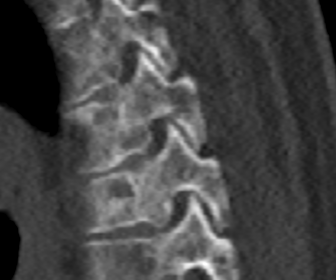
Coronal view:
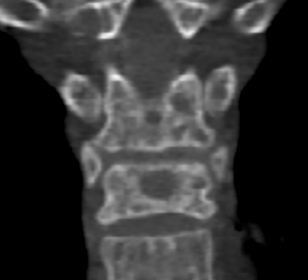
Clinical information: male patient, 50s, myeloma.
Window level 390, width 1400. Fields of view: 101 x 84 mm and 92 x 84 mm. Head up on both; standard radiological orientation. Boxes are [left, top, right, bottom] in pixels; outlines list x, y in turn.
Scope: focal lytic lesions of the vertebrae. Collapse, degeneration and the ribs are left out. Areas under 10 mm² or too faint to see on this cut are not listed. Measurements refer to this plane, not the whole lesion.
Two enlarged CT reformats of a vertebra, sagittal then coronal, conventional reconstruction; unenhanced low-dose dual-energy scan.
The pictures show the thoracic spine.
Centered on T5. Also in view: T3, T4, T6 and T7.
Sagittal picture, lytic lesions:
Focal lytic lesion, 6 mm, at [112, 181, 131, 196]. Focal lytic lesion, 10 mm, at [123, 245, 153, 276]; about 60 HU inside.
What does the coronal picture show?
Focal lytic lesion, 7 mm, at [173, 93, 190, 114]. 4 mm focal lytic lesion, at [194, 129, 207, 140]. 11 mm focal lytic lesion, at [140, 171, 175, 198]; about 80 HU inside. Focal lytic lesion, 4 mm, at [192, 177, 204, 188].
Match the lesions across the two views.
Sagittal [112, 181, 131, 196] matches coronal [192, 177, 204, 188]; AP 6 mm, transverse 4 mm, craniocaudal 5 mm.